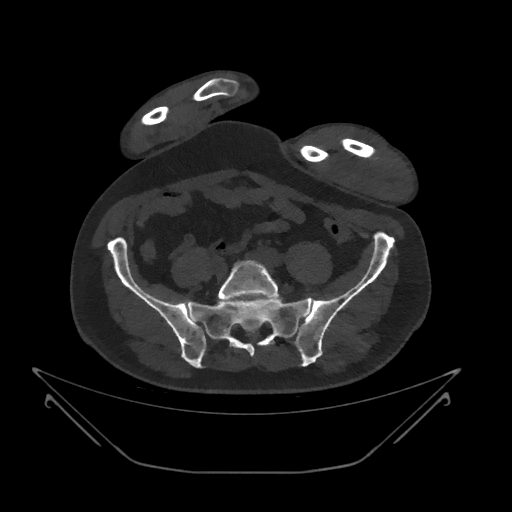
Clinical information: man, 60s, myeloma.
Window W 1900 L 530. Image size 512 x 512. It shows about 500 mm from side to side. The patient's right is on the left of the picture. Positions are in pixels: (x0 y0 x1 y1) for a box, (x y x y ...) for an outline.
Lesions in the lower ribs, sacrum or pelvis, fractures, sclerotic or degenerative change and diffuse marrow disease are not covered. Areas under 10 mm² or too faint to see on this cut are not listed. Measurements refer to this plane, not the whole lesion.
Transverse CT image of the body, virtual monoenergetic reconstruction at 40 keV; low-dose technique without contrast.
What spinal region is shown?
Lumbar spine.
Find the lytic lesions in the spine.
No lytic lesion is recorded on this cut.